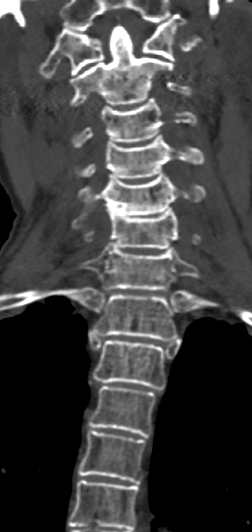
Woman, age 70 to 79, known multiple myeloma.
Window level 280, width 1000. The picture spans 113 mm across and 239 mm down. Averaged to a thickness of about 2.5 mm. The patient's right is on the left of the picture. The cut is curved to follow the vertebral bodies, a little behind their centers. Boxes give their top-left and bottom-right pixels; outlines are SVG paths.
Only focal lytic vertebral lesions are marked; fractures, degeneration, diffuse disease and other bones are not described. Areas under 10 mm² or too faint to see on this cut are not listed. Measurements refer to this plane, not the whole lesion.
Coronal CT reformat of the spine, conventional image; unenhanced low-dose dual-energy scan.
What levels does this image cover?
Levels shown: C1 to T5.
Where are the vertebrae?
C1: x1=39 y1=14 x2=200 y2=77; C2: x1=70 y1=27 x2=191 y2=106; C3: x1=72 y1=98 x2=197 y2=146; C4: x1=77 y1=135 x2=202 y2=178; C5: x1=77 y1=173 x2=204 y2=214; C6: x1=72 y1=202 x2=201 y2=248; C7: x1=81 y1=243 x2=198 y2=290; T1: x1=96 y1=294 x2=175 y2=341; T2: x1=94 y1=341 x2=166 y2=389; T3: x1=88 y1=386 x2=155 y2=435; T4: x1=77 y1=431 x2=144 y2=481; T5: x1=68 y1=480 x2=138 y2=528
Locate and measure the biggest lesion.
Focal lytic lesion, 15 mm, at x1=86 y1=438 x2=101 y2=469.
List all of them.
Focal lytic lesion, 8 mm, at x1=138 y1=111 x2=154 y2=120.
Focal lytic lesion, 8 mm, at x1=148 y1=185 x2=160 y2=200.
Focal lytic lesion, 5 mm, at x1=152 y1=367 x2=158 y2=378.
Focal lytic lesion, 15 mm, at x1=86 y1=438 x2=101 y2=469.
Focal lytic lesion, 12 mm, at x1=119 y1=492 x2=127 y2=519.